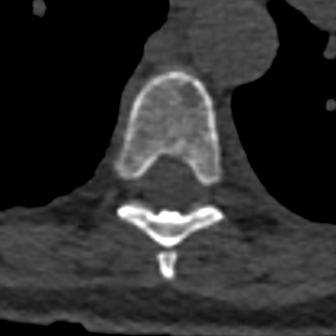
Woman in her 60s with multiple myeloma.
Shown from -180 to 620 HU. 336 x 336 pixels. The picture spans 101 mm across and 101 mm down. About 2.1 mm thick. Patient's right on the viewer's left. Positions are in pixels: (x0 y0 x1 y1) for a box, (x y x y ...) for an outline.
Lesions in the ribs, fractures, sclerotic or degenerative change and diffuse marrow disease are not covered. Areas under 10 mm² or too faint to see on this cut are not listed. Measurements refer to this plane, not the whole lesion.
Axial CT of the spine, zoomed in, conventional reconstruction; unenhanced low-dose dual-energy scan.
Region: thoracic spine.
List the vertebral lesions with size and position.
| Finding | Size | Location |
|---|---|---|
| focal lytic lesion | 8 mm | outline (181 85 189 85 197 92 200 100 196 107 188 107 183 103 179 94) |